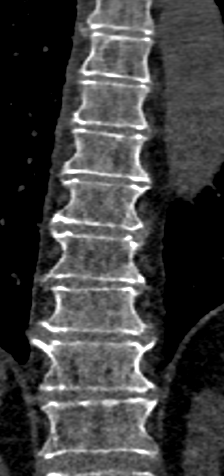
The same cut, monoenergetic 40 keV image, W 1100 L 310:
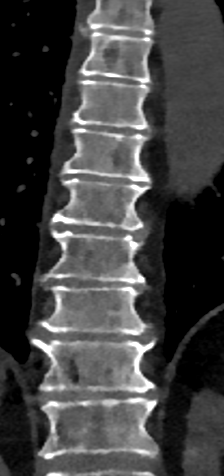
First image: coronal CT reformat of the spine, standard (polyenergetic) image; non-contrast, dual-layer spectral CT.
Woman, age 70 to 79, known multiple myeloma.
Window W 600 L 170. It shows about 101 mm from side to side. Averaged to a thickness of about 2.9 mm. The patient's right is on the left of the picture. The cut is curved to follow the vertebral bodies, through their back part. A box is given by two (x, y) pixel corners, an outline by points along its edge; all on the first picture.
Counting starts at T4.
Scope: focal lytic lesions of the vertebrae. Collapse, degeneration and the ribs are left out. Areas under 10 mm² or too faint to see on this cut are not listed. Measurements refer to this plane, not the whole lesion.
Vertebrae in view: T4 to L1.
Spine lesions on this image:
| Label | Size on this cut | Position |
|---|---|---|
| focal osteolytic lesion | 6 x 5 mm | (120, 9)-(131, 20) |
| focal osteolytic lesion | 7 x 5 mm | (105, 49)-(117, 60) |
| focal osteolytic lesion | 6 x 5 mm | (111, 152)-(122, 165) |
| focal osteolytic lesion | 9 x 6 mm | (68, 241)-(84, 257) |
| focal osteolytic lesion | 11 x 5 mm | (66, 359)-(78, 383) |
| focal osteolytic lesion | 8 x 3 mm | (57, 424)-(65, 440) |